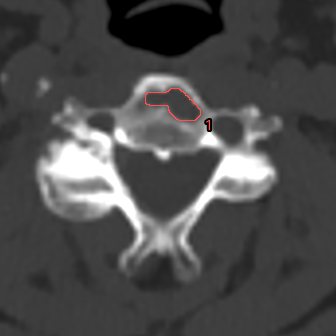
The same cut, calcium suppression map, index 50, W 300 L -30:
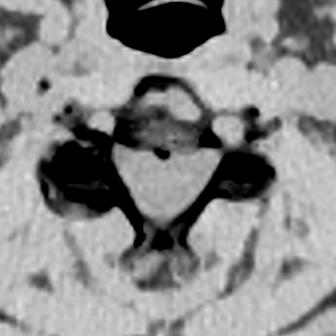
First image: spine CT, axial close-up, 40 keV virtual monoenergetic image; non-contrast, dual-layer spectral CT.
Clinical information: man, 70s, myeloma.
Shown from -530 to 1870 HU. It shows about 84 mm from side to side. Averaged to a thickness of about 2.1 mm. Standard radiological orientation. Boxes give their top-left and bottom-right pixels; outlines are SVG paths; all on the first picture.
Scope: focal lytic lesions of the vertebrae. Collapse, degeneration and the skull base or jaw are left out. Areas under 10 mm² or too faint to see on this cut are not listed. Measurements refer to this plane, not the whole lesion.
Region: cervical spine.
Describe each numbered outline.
1. Lytic lesion, 14 x 7 mm, at x1=146 y1=89 x2=199 y2=119.